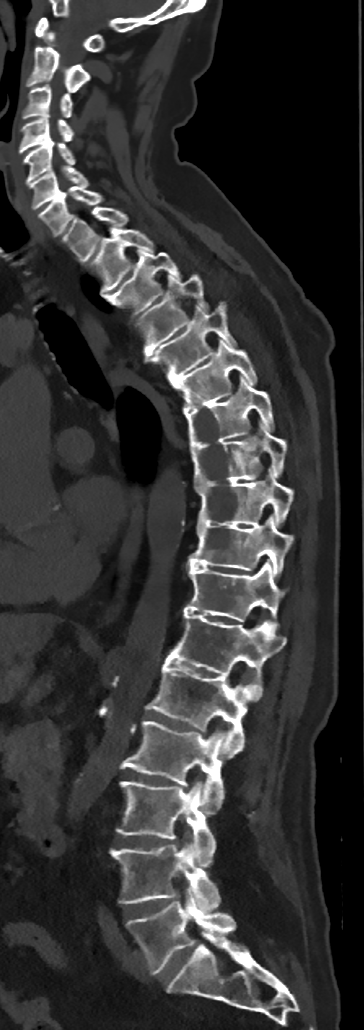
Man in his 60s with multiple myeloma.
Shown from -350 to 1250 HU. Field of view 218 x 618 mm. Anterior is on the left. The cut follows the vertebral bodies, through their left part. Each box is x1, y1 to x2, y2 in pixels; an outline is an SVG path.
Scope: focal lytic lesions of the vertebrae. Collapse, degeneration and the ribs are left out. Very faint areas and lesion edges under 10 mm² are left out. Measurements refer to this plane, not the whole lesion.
Spine CT, sagittal reformat, virtual monoenergetic reconstruction at 40 keV; low-dose technique without contrast.
The image shows C1 to L5.
Findings:
1.2 x 0.8 cm lytic lesion, at x1=153 y1=320 x2=171 y2=333. Lytic lesion, 0.6 x 0.5 cm, at x1=187 y1=284 x2=195 y2=291. Lytic lesion, 0.7 x 0.6 cm, at x1=210 y1=315 x2=221 y2=324. 0.7 x 0.5 cm lytic lesion, at x1=254 y1=395 x2=264 y2=402. Lytic lesion, 4.5 x 2.1 cm, outline M203 407L211 412L219 426L218 444L232 457V463L227 466V476L224 479H210L199 468V456L207 449L208 444L197 437L194 419Z. 0.8 x 0.4 cm lytic lesion, at x1=272 y1=442 x2=281 y2=451. 2.2 x 1.8 cm lytic lesion, outline M217 486L228 487L229 492L235 493L237 497V507L234 515L230 519L222 522L213 520L207 513V497L212 493V487Z. Lytic lesion, 1.6 x 1.2 cm, at x1=205 y1=528 x2=230 y2=548. Lytic lesion, 2.8 x 2.1 cm, outline M206 575L218 577L217 584L220 589L226 588L225 585H222L224 581H230L233 586L237 583H243L245 593L235 596V604L229 611L223 612L207 609L203 606L204 602L202 600L206 589L204 587Z. 0.7 x 0.5 cm lytic lesion, at x1=256 y1=588 x2=266 y2=595. 2.7 x 2.4 cm lytic lesion, outline M202 625H205L203 633L209 638L215 634L214 627L225 628L224 638L227 643L231 641L230 649L228 650L219 648L217 645L214 647V650L224 657V660L220 661L218 666L209 665L191 656V649L197 645V636L191 641V633L196 632Z. Lytic lesion, 2.8 x 2.1 cm, outline M188 676L200 682H207L209 685L217 688L216 692L211 696V700L209 702L204 701L199 711L194 708L190 712V709L185 708L179 701L173 703L171 687L174 679L176 677L186 678Z.
Total: twelve lytic lesions. Largest: 4.5 x 2.1 cm.